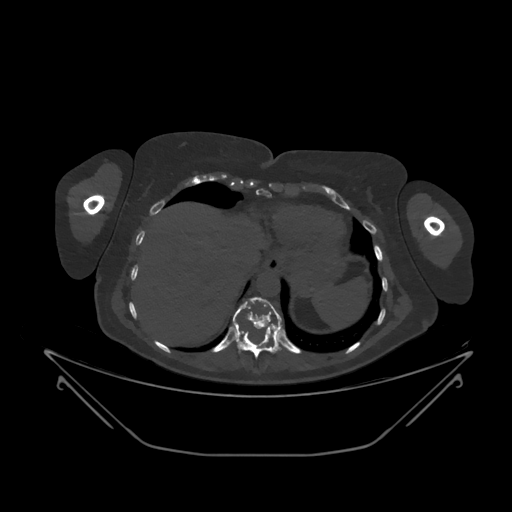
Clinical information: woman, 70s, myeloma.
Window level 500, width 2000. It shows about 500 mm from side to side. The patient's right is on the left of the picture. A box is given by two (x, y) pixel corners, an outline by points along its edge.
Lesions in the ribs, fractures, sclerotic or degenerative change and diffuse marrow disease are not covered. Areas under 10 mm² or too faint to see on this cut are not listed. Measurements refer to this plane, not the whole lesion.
Transverse CT image of the body, 40 keV virtual monoenergetic image; low-dose technique without contrast.
The slice lies in the thoracic spine.
This is T11.
The vertebra's cross-section is at (233, 298)-(279, 356).
Spine lesions on this image:
Osteolytic lesion, 4.1 x 2.9 cm, seen as 2 separate areas, of which the first was measured, outline (256, 300) (261, 302) (264, 307) (268, 305) (270, 307) (277, 319) (277, 324) (274, 324) (272, 322) (268, 325) (271, 321) (270, 316) (272, 312) (270, 310) (266, 314) (262, 314) (259, 316) (256, 313) (253, 316) (253, 312) (251, 310) (246, 317) (246, 322) (244, 325) (245, 331) (239, 330) (239, 324) (236, 321) (237, 315) (242, 309) (251, 308) (250, 305) (247, 305) (249, 301) (254, 304) and (239, 334)-(244, 340).